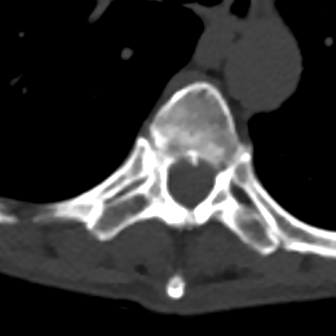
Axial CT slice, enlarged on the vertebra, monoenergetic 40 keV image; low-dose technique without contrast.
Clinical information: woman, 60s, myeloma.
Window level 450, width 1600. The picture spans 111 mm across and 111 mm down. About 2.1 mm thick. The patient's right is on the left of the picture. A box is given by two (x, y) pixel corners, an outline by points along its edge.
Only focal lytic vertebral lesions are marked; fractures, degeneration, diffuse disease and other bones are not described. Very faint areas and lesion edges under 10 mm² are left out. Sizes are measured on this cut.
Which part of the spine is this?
Thoracic spine.
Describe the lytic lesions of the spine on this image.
No lytic lesion is recorded on this cut.